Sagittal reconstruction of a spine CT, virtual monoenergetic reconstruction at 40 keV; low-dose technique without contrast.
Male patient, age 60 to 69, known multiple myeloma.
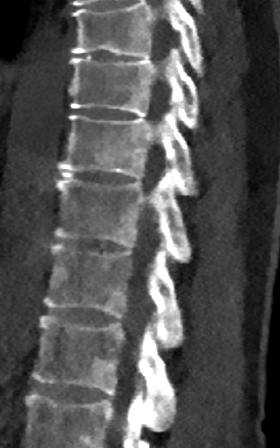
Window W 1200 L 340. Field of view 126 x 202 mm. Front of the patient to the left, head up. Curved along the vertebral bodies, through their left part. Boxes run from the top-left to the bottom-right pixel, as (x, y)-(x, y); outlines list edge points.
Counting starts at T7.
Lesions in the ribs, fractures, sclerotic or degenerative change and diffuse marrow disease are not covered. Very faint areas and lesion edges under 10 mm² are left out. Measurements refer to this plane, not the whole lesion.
Levels shown: T7 to L2.
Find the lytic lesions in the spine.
Focal lytic lesion, 11 x 5 mm, at (55, 336)-(65, 360). Focal lytic lesion, 8 x 6 mm, at (38, 404)-(50, 417).
In all, two focal lytic lesions on this image. Largest: 11 x 5 mm.